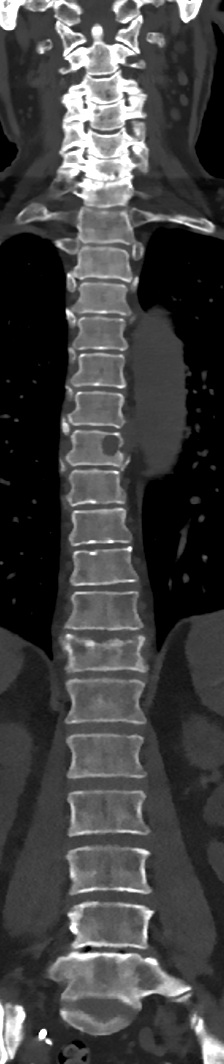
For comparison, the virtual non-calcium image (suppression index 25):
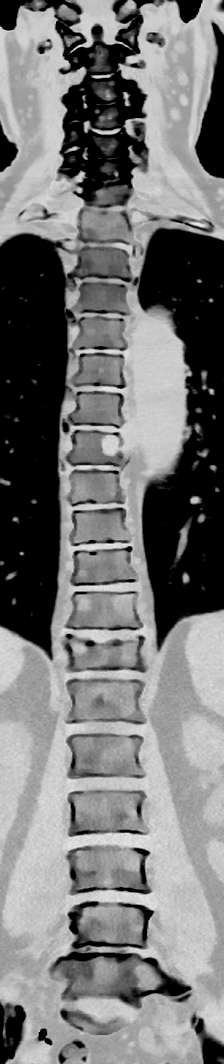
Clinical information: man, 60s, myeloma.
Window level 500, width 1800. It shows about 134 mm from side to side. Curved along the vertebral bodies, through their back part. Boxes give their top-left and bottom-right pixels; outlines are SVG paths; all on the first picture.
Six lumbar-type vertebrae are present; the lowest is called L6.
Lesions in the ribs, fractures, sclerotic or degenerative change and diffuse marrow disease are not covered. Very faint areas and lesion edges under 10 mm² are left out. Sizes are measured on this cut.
First image: coronal CT reformat of the spine, 40 keV virtual monoenergetic image; low-dose technique without contrast.
The image shows C1 to L6.
Vertebrae:
C1: x1=37 y1=16 x2=165 y2=55
C2: x1=59 y1=25 x2=144 y2=74
C3: x1=63 y1=71 x2=141 y2=103
C4: x1=63 y1=95 x2=146 y2=130
C5: x1=60 y1=122 x2=144 y2=158
C6: x1=61 y1=146 x2=147 y2=180
C7: x1=50 y1=169 x2=145 y2=207
T1: x1=77 y1=208 x2=134 y2=244
T2: x1=74 y1=246 x2=131 y2=281
T3: x1=74 y1=283 x2=130 y2=314
T4: x1=73 y1=316 x2=127 y2=350
T5: x1=71 y1=353 x2=125 y2=387
T6: x1=68 y1=391 x2=125 y2=427
T7: x1=66 y1=430 x2=124 y2=465
T8: x1=67 y1=470 x2=125 y2=505
T9: x1=69 y1=508 x2=131 y2=544
T10: x1=71 y1=547 x2=138 y2=585
T11: x1=66 y1=592 x2=142 y2=629
T12: x1=64 y1=634 x2=147 y2=671
L1: x1=66 y1=679 x2=146 y2=723
L2: x1=67 y1=733 x2=145 y2=777
L3: x1=67 y1=791 x2=149 y2=835
L4: x1=66 y1=847 x2=150 y2=893
L5: x1=68 y1=902 x2=153 y2=948
L6: x1=47 y1=952 x2=188 y2=1006
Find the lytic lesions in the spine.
[{"label": "focal lytic lesion", "size": "13 x 11 mm", "location": "x1=101 y1=435 x2=119 y2=454"},
{"label": "focal lytic lesion", "size": "11 x 6 mm", "location": "x1=71 y1=641 x2=86 y2=653"}]